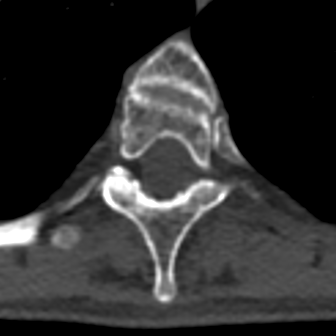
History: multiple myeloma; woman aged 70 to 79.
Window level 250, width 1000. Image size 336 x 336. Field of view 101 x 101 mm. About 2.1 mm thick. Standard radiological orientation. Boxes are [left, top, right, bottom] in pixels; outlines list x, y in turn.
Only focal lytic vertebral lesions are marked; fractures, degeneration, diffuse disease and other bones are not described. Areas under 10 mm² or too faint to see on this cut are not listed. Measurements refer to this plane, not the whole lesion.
Axial CT slice, enlarged on the vertebra, standard (polyenergetic) image; non-contrast, dual-layer spectral CT.
Thoracic spine.
Levels in the slice: T3, T4 and T5.
T4 lies at [100, 92, 229, 303].
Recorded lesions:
| Label | Size on this cut | Position |
|---|---|---|
| lytic lesion | 0.4 x 0.3 cm | [172, 54, 184, 64] |